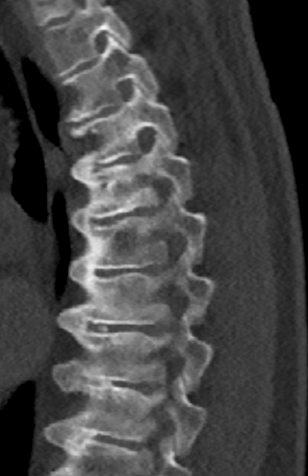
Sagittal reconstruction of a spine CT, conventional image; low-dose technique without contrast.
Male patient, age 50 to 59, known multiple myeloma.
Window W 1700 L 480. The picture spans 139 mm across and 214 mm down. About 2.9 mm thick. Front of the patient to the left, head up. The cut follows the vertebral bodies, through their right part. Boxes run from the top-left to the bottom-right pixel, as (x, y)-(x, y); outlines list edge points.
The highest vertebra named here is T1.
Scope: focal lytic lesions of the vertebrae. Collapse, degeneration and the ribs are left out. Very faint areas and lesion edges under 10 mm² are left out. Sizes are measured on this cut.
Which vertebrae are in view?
Vertebrae in view: T1 to T10.
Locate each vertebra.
T1: (29, 0)-(104, 24); T2: (44, 0)-(130, 75); T3: (63, 35)-(157, 120); T4: (72, 86)-(177, 173); T5: (73, 135)-(193, 220); T6: (73, 194)-(206, 270); T7: (70, 253)-(215, 323); T8: (57, 309)-(213, 390); T9: (52, 363)-(206, 454); T10: (44, 426)-(191, 475)
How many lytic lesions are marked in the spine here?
One osteolytic lesion.
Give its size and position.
Osteolytic lesion, 8 by 6 mm, at (73, 27)-(86, 43).